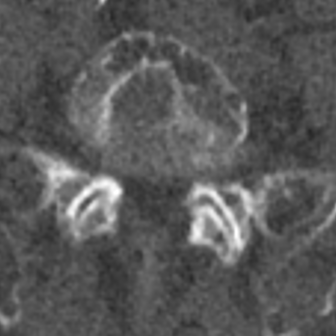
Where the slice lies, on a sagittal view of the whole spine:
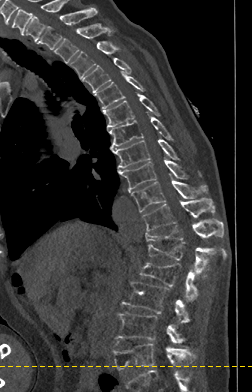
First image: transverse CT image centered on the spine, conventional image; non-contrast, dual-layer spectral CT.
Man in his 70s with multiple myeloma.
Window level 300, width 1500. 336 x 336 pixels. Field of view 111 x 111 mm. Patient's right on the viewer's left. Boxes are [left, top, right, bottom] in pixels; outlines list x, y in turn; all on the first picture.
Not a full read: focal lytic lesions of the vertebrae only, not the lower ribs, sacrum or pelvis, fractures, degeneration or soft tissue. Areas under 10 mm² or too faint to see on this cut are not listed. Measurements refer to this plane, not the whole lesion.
The slice passes through L5.
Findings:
- Lytic lesion, 20 mm, seen as 2 separate areas, of which the first was measured, outline [166, 43, 171, 44, 172, 51, 180, 61, 190, 58, 203, 64, 204, 71, 210, 75, 205, 87, 184, 80, 176, 72, 172, 62, 159, 49] and outline [139, 39, 142, 39, 153, 50, 152, 57, 143, 52, 129, 69, 123, 69, 120, 72, 107, 67, 116, 62, 122, 42, 132, 43].